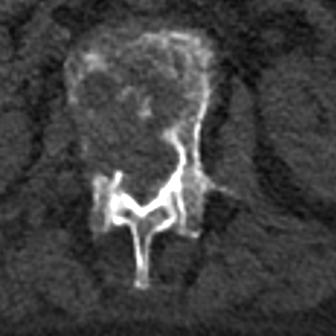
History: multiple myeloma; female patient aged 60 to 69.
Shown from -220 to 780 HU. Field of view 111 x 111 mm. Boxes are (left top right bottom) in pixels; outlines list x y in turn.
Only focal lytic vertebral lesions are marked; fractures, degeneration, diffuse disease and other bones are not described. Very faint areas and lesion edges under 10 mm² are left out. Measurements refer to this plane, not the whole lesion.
Axial CT slice, enlarged on the vertebra, standard (polyenergetic) image; low-dose technique without contrast.
Region: lumbar spine.
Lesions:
No lytic lesion was outlined on this cut.